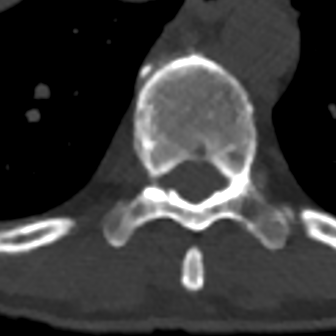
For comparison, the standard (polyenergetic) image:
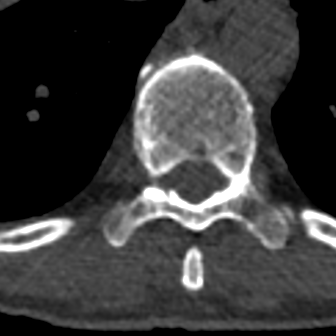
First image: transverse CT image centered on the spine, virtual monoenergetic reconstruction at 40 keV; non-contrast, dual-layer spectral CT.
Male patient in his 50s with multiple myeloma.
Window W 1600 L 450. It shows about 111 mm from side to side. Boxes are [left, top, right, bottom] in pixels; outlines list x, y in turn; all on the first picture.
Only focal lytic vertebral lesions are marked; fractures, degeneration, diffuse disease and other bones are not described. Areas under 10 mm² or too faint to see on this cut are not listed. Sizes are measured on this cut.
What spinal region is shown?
The slice lies in the thoracic spine.
Vertebra: [103, 55, 288, 248].
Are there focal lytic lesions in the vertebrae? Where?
- Osteolytic lesion, 4 mm, at [195, 144, 205, 154].